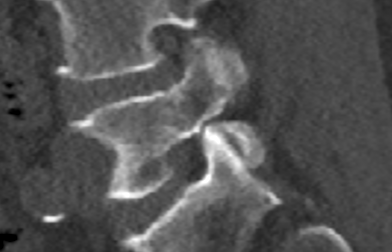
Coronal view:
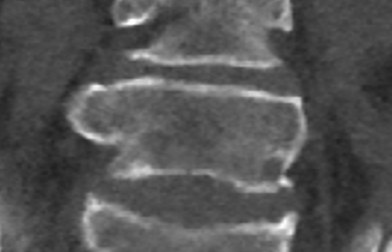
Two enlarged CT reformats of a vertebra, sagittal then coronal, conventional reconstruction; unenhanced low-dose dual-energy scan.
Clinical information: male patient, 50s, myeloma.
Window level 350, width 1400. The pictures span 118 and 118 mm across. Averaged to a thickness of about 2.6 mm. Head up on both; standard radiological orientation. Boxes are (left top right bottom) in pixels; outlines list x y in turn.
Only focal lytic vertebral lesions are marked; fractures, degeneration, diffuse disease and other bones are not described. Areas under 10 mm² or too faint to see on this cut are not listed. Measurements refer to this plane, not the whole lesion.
The pictures show the lumbar spine.
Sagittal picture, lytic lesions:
7 x 4 mm focal lytic lesion, at (141 160 160 179).
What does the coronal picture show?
Focal lytic lesion, 6 x 5 mm, at (263 161 278 178).
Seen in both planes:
The lesion at (141 160 160 179) (sagittal) is the one at (263 161 278 178) (coronal): 6 mm front to back, 5 mm side to side, 6 mm tall.